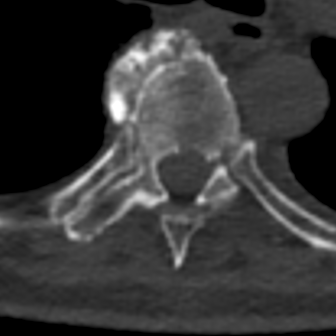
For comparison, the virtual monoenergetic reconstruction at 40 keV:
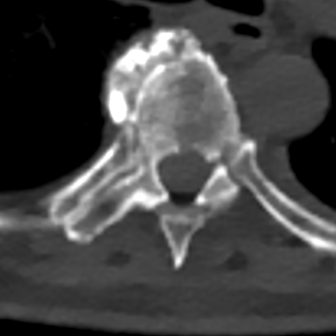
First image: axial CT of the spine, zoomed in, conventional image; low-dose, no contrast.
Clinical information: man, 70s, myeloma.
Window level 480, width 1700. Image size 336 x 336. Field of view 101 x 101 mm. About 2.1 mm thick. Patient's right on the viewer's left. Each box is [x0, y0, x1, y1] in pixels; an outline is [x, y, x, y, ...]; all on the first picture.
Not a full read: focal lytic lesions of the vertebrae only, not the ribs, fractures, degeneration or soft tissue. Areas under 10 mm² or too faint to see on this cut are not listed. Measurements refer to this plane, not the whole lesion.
The slice lies in the thoracic spine.
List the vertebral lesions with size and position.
No lytic lesion was outlined on this cut.